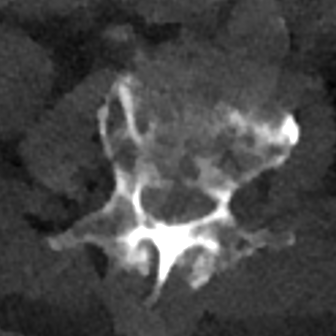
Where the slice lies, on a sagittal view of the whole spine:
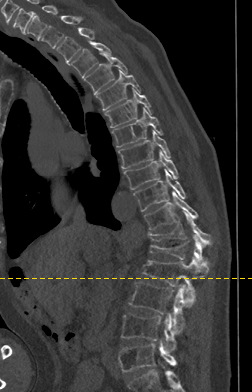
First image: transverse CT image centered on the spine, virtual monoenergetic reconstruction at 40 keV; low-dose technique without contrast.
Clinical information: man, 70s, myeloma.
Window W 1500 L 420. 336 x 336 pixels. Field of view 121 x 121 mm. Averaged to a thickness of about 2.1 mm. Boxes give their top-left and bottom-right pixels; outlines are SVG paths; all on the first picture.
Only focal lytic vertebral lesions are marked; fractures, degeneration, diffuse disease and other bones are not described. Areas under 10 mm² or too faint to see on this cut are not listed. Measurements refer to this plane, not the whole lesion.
Levels in the slice: L1 and L2.
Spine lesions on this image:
| Finding | Size | Location |
|---|---|---|
| lytic lesion | 12 x 6 mm | outline M114 99H117L121 105L124 117L118 127L108 132L106 130V121L110 114L108 106Z |
| lytic lesion | 12 x 7 mm | outline M127 139L131 140L134 145V165L130 171L114 159L119 146Z |
| lytic lesion | 8 x 6 mm | x1=179 y1=159 x2=197 y2=179 |
| lytic lesion | 14 x 8 mm | outline M218 137L223 142H229L230 149L237 156L240 165L239 171L229 161L223 168L218 166L225 151Z |